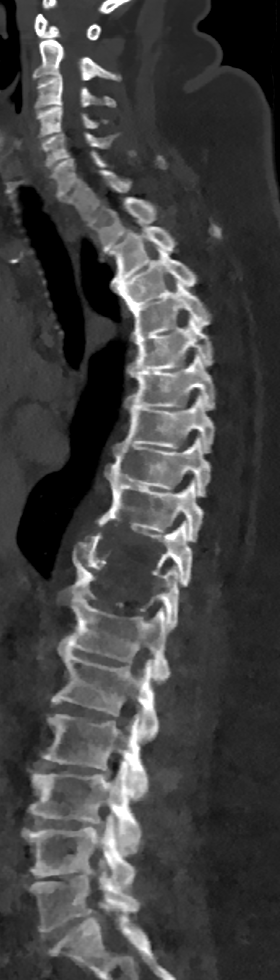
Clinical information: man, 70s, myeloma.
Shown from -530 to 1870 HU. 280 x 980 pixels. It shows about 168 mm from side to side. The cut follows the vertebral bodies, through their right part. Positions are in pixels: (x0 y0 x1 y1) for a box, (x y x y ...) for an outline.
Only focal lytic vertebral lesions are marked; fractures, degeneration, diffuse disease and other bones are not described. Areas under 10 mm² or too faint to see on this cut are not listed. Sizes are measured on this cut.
Sagittal reconstruction of a spine CT, 40 keV virtual monoenergetic image; non-contrast, dual-layer spectral CT.
The image shows C1 to L5.
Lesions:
8 mm focal lytic lesion, at (145 339 154 351). 21 mm focal lytic lesion, at (121 448 143 479). 14 mm focal lytic lesion, at (125 490 147 505). 52 mm focal lytic lesion, outline (110 530 129 530 156 539 165 547 156 567 150 571 154 577 148 600 135 598 139 606 96 596 90 588 91 582 97 582 105 590 113 582 98 576 107 567 109 554 99 555 96 550 100 539). 4 mm focal lytic lesion, at (75 663 80 668). 10 mm focal lytic lesion, at (59 738 70 751).
Summary: six focal lytic lesions. The largest measures 52 mm.